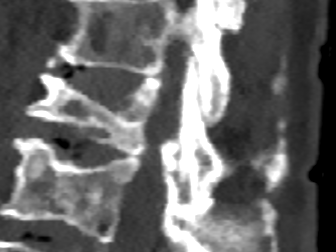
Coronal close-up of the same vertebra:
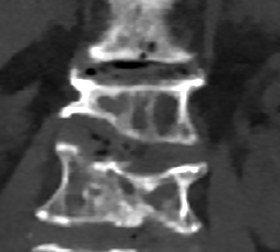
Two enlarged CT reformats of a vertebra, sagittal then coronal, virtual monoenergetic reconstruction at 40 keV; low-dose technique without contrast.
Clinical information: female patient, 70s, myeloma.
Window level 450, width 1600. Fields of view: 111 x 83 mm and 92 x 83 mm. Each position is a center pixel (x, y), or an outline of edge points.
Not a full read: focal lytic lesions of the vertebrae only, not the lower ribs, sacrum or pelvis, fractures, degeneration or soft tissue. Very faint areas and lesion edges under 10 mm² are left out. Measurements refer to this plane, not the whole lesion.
Region: thoracic and lumbar spine.
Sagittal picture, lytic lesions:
[{"label": "focal lytic lesion", "size": "15 by 7 mm", "location": "center (99, 32)"},
{"label": "focal lytic lesion", "size": "5 by 3 mm", "location": "center (123, 49)"},
{"label": "focal lytic lesion", "size": "8 by 5 mm", "location": "center (75, 108)"},
{"label": "focal lytic lesion", "size": "14 by 8 mm", "location": "outline (36, 180) (50, 180) (54, 183) (46, 191) (46, 195) (54, 199) (54, 203) (63, 209) (61, 214) (49, 210) (49, 201) (42, 199) (29, 188) (29, 185)"}]
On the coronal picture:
[{"label": "focal lytic lesion", "size": "10 by 6 mm", "location": "center (111, 104)"},
{"label": "focal lytic lesion", "size": "14 by 7 mm", "location": "seen as 2 separate areas, of which the first was measured, center (165, 114) and center (139, 115)"},
{"label": "focal lytic lesion", "size": "18 by 7 mm", "location": "center (76, 188)"},
{"label": "focal lytic lesion", "size": "13 by 9 mm", "location": "seen as 2 separate areas, of which the first was measured, center (161, 196) and center (127, 187)"}]
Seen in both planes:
The lesion at center (75, 108) (sagittal) is the one at center (111, 104) (coronal).